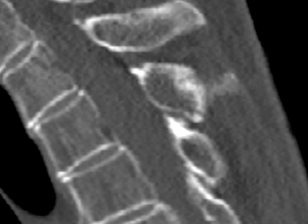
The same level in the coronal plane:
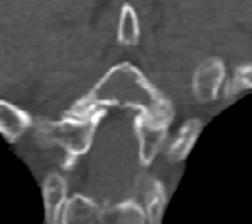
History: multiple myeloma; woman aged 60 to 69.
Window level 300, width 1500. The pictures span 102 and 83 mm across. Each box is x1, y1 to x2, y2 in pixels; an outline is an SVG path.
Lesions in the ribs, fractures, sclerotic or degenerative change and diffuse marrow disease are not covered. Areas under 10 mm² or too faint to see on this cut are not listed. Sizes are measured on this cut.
Two enlarged CT reformats of a vertebra, sagittal then coronal, conventional reconstruction; non-contrast, dual-layer spectral CT.
Thoracic spine.
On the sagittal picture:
8 mm osteolytic lesion, at x1=56 y1=134 x2=67 y2=157.
16 mm osteolytic lesion, outline M156 76L166 80L177 94L186 98L190 102V108L172 107L165 102L158 101L149 90V81Z.
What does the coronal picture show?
17 mm osteolytic lesion, at x1=100 y1=73 x2=149 y2=104.
Partly shown osteolytic lesion, outline M77 202L83 203L88 209L87 218L94 215L100 219L108 214H115L116 223H76L79 218Z.
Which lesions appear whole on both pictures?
Sagittal x1=149 y1=76 x2=190 y2=109 matches coronal x1=100 y1=73 x2=149 y2=104.